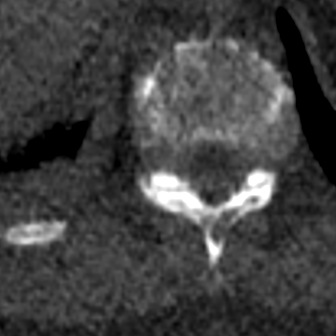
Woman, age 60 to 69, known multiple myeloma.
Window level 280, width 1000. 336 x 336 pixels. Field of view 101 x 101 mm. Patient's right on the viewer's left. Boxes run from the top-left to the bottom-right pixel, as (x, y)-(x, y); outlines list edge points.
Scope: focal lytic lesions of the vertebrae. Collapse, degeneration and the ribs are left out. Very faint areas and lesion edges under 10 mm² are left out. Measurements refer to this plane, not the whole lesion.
Transverse CT image centered on the spine, conventional reconstruction; low-dose, no contrast.
Region: thoracic spine.
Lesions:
Lytic lesion, 1.2 x 1.0 cm, outline (197, 95) (208, 99) (212, 120) (204, 126) (198, 117) (189, 116) (184, 128) (180, 124) (180, 116) (185, 112) (183, 104); mean about 80 HU.
Summary: one lytic lesion.